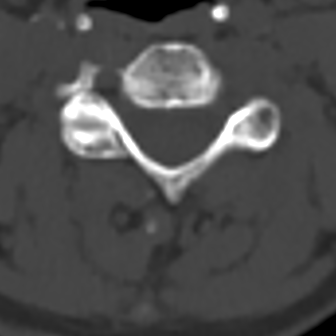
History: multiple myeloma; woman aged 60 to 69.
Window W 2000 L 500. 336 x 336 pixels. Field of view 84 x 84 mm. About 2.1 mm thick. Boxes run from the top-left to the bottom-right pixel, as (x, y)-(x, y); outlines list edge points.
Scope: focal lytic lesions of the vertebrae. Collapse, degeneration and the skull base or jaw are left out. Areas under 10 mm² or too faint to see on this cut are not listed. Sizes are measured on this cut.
Transverse CT image centered on the spine, virtual monoenergetic reconstruction at 40 keV; non-contrast, dual-layer spectral CT.
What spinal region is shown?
The slice lies in the cervical spine.
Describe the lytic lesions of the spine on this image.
No lytic lesion is recorded on this cut.